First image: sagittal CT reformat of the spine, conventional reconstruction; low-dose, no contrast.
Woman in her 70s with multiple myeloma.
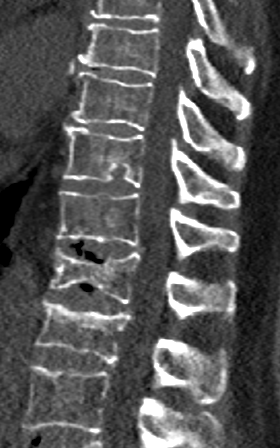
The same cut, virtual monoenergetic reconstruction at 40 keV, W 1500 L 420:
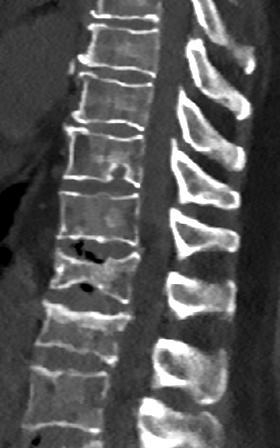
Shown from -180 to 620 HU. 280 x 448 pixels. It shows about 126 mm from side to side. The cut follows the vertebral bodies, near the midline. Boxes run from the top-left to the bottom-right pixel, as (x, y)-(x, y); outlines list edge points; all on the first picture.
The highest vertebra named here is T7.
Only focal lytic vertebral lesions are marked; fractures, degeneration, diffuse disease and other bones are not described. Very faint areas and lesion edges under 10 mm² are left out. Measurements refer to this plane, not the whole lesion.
The image shows T7 to L2.
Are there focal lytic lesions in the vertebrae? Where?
Focal lytic lesion, 8 x 5 mm, at (86, 104)-(98, 117). Focal lytic lesion, 6 x 5 mm, at (88, 80)-(100, 90). 13 x 7 mm focal lytic lesion, at (74, 134)-(89, 161). Focal lytic lesion, 18 x 6 mm, at (130, 140)-(143, 180). Focal lytic lesion, 16 x 9 mm, outline (89, 377) (104, 378) (104, 385) (100, 392) (100, 399) (102, 401) (101, 407) (84, 407) (84, 396) (90, 394) (85, 387) (85, 380).
In all, five focal lytic lesions on this image. The largest measures 18 x 6 mm.